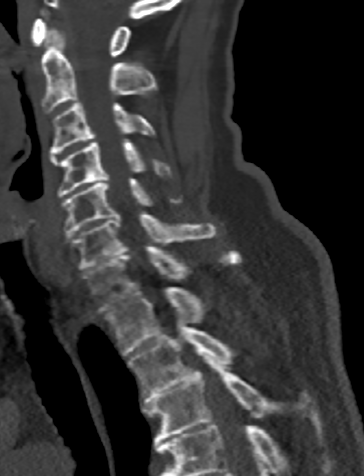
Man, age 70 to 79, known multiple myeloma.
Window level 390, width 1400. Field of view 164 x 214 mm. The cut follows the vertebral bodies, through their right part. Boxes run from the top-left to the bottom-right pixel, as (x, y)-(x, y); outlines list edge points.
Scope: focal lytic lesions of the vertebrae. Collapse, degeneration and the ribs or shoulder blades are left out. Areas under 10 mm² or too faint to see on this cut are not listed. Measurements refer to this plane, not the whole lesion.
Sagittal reconstruction of a spine CT, standard (polyenergetic) image; low-dose, no contrast.
Levels shown: C1 to T4.
Levels:
C1: (31, 13)-(130, 56)
C2: (42, 32)-(156, 111)
C3: (51, 103)-(155, 160)
C4: (55, 139)-(169, 195)
C5: (64, 179)-(178, 236)
C6: (71, 212)-(215, 268)
C7: (83, 247)-(238, 310)
T1: (107, 287)-(203, 355)
T2: (129, 320)-(232, 404)
T3: (146, 356)-(314, 442)
T4: (157, 426)-(327, 475)
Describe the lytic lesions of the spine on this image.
| Finding | Size | Location |
|---|---|---|
| focal lytic lesion | 6 by 4 mm | (48, 60)-(56, 73) |
| focal lytic lesion | 5 by 3 mm | (62, 115)-(72, 121) |
| focal lytic lesion | 13 by 6 mm | (72, 154)-(84, 180) |
| focal lytic lesion | 12 by 8 mm | (75, 195)-(93, 220) |
| focal lytic lesion | 10 by 7 mm | (86, 234)-(101, 254) |
| focal lytic lesion | 4 by 3 mm | (112, 285)-(121, 292) |
| focal lytic lesion | 9 by 8 mm | (159, 348)-(175, 364) |
| focal lytic lesion | 10 by 5 mm | (185, 439)-(203, 455) |
| focal lytic lesion | 5 by 3 mm | (216, 450)-(225, 457) |